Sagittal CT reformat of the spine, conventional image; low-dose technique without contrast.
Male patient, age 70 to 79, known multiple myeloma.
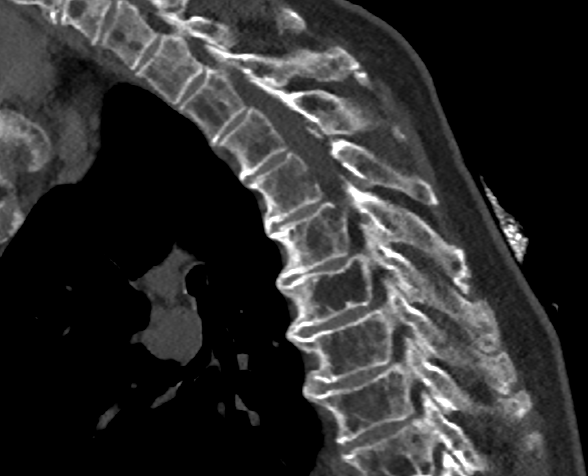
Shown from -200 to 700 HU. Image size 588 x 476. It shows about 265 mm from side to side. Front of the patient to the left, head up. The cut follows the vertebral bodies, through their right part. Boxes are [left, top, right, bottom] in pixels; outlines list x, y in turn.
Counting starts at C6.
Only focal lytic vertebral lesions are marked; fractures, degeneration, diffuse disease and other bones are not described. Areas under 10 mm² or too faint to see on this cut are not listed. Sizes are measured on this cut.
The image shows C6 to T11.
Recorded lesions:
- Focal lytic lesion, partly visible, at [70, 0, 84, 17]; attenuation near 10 HU.
- Focal lytic lesion, 6 x 4 mm, at [113, 31, 123, 40].
- Focal lytic lesion, 6 x 4 mm, at [129, 41, 141, 50].
- Focal lytic lesion, 6 x 4 mm, at [146, 69, 158, 78].
- Focal lytic lesion, 15 x 8 mm, outline [199, 98, 205, 99, 214, 110, 214, 113, 219, 116, 221, 122, 218, 125, 203, 120, 198, 116, 194, 109, 194, 103]; attenuation near 0 HU.
- Focal lytic lesion, 5 x 3 mm, at [218, 102, 225, 110].
- Focal lytic lesion, 16 x 9 mm, outline [264, 129, 267, 130, 267, 134, 276, 144, 268, 153, 261, 155, 256, 161, 252, 161, 250, 160, 250, 156, 256, 154, 250, 147, 255, 142, 263, 141]; attenuation near 10 HU.
- Focal lytic lesion, 14 x 6 mm, at [302, 97, 333, 109]; attenuation near -30 HU.
- Focal lytic lesion, 6 x 4 mm, at [300, 173, 312, 181].
- Focal lytic lesion, 14 x 9 mm, outline [310, 227, 314, 227, 321, 232, 321, 244, 330, 246, 331, 248, 329, 251, 324, 252, 322, 249, 315, 250, 309, 247, 305, 242, 307, 231]; attenuation near 0 HU.
- Focal lytic lesion, 11 x 8 mm, at [322, 209, 340, 231]; attenuation near 20 HU.
- Focal lytic lesion, 30 x 18 mm, outline [354, 262, 360, 263, 360, 274, 364, 281, 363, 299, 360, 301, 348, 299, 342, 309, 333, 309, 327, 305, 324, 313, 318, 313, 320, 303, 312, 298, 318, 281, 323, 276, 332, 277, 344, 273]; attenuation near -40 HU.
- Focal lytic lesion, 20 x 15 mm, outline [344, 332, 348, 332, 357, 340, 355, 361, 346, 359, 344, 370, 341, 373, 333, 373, 332, 358, 325, 350, 324, 345, 327, 340, 332, 338, 331, 334, 338, 333, 339, 336, 344, 336]; attenuation near 0 HU.
- Focal lytic lesion, 18 x 13 mm, outline [354, 392, 360, 393, 360, 402, 362, 404, 367, 403, 370, 406, 371, 411, 369, 415, 359, 413, 353, 415, 360, 421, 358, 427, 353, 431, 348, 427, 348, 413, 341, 408, 340, 402, 344, 395]; attenuation near 0 HU.
- Focal lytic lesion, 12 x 8 mm, at [376, 387, 400, 409]; attenuation near -10 HU.
- Focal lytic lesion, partly visible, outline [387, 448, 403, 456, 410, 462, 427, 463, 429, 465, 427, 472, 424, 473, 416, 466, 411, 475, 392, 475, 385, 466, 381, 466, 379, 470, 384, 475, 369, 475, 371, 469, 365, 461, 371, 457, 371, 451, 379, 456]; attenuation near -20 HU.